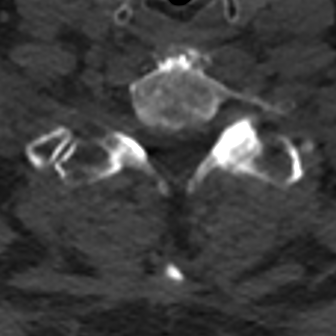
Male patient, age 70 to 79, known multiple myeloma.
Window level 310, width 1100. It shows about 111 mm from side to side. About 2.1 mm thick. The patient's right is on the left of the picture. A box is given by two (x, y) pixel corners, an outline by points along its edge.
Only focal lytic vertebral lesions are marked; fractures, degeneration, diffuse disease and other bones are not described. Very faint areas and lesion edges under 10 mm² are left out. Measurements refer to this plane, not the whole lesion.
Transverse CT image centered on the spine, conventional reconstruction; non-contrast, dual-layer spectral CT.
The slice lies in the cervical and thoracic spine.
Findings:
10 x 7 mm lytic lesion, outline (176, 99) (182, 109) (190, 115) (189, 119) (177, 121) (162, 114) (162, 109) (170, 107).
In all, one lytic lesion on this image.